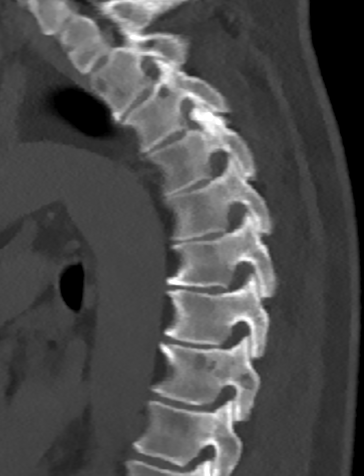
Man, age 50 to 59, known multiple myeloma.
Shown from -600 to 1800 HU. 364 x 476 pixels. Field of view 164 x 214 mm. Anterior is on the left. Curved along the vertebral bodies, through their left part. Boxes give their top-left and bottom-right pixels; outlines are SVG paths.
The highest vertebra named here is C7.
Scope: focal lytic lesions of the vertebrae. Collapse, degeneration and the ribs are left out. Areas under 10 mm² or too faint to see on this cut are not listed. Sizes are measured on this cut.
Sagittal reconstruction of a spine CT, virtual monoenergetic reconstruction at 40 keV; non-contrast, dual-layer spectral CT.
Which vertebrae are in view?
The image shows C7 to T10.
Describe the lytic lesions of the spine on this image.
- Focal osteolytic lesion, 0.7 x 0.4 cm, at x1=97 y1=78 x2=106 y2=91.
- Focal osteolytic lesion, 0.5 x 0.4 cm, at x1=158 y1=87 x2=168 y2=97.
- Focal osteolytic lesion, 0.6 x 0.4 cm, at x1=193 y1=354 x2=205 y2=362.